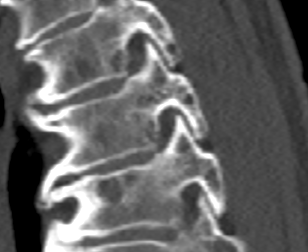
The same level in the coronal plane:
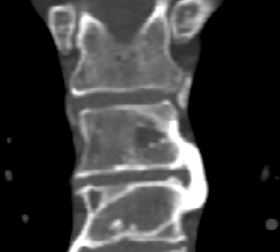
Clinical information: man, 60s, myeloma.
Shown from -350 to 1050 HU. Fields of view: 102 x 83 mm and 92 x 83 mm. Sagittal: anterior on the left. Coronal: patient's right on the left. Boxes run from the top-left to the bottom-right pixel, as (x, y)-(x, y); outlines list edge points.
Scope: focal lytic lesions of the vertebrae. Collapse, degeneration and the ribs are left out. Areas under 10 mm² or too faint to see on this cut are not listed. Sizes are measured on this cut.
Sagittal and coronal CT close-ups of one vertebra, conventional image; unenhanced low-dose dual-energy scan.
Region: thoracic spine.
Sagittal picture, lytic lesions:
- 0.8 x 0.5 cm lytic lesion, at (75, 59)-(94, 77).
- 0.5 x 0.2 cm lytic lesion, at (111, 55)-(118, 70).
- 0.9 x 0.7 cm lytic lesion, at (92, 125)-(114, 146).
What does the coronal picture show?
0.7 x 0.4 cm lytic lesion, at (87, 136)-(98, 156).
0.9 x 0.7 cm lytic lesion, at (135, 128)-(160, 151).
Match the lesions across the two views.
Sagittal (92, 125)-(114, 146) matches coronal (87, 136)-(98, 156); AP 7 mm, transverse 4 mm, craniocaudal 7 mm.